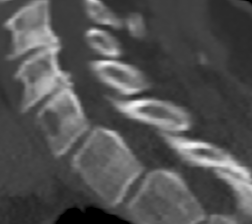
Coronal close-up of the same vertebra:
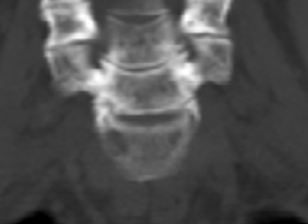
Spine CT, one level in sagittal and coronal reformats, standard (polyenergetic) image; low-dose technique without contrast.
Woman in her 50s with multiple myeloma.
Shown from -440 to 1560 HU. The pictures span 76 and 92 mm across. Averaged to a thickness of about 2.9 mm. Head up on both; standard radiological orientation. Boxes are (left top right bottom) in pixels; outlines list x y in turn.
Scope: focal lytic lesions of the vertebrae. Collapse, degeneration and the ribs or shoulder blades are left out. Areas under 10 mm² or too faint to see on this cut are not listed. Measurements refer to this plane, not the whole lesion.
Region: cervical and thoracic spine.
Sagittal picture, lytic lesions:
- 7 mm lytic lesion, at (44 111 57 133).
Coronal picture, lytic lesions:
- 8 mm lytic lesion, at (107 130 128 152).
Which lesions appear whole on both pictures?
Sagittal (44 111 57 133) matches coronal (107 130 128 152).